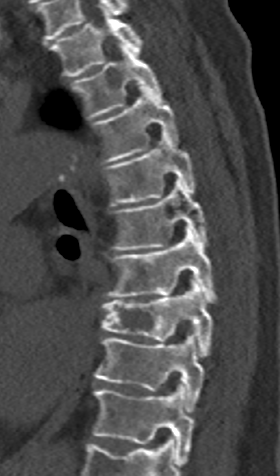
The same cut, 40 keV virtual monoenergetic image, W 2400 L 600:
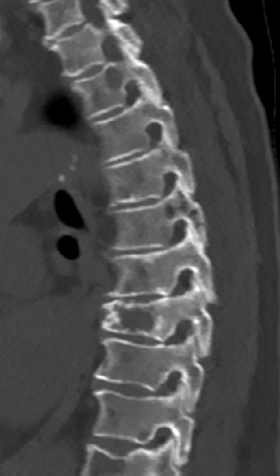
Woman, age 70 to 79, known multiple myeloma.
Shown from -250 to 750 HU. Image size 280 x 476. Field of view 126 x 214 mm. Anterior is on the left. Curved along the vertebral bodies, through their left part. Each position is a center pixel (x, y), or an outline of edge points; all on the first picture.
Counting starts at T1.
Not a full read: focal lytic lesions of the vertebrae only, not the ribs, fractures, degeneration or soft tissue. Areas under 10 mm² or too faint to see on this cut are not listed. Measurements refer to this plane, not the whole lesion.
Top picture: spine CT, sagittal reformat, standard (polyenergetic) image; low-dose, no contrast.
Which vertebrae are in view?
Vertebrae in view: T1 to T11.
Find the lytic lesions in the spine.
5 mm osteolytic lesion, at center (94, 94).
10 mm osteolytic lesion, at center (114, 77).
6 mm osteolytic lesion, at center (124, 191).
6 mm osteolytic lesion, at center (169, 211).
7 mm osteolytic lesion, at center (141, 268).
18 mm osteolytic lesion, at center (136, 319).
6 mm osteolytic lesion, at center (126, 357).
5 mm osteolytic lesion, at center (111, 412).
5 mm osteolytic lesion, at center (142, 435).
Partly shown osteolytic lesion, at center (106, 463).
Partly shown osteolytic lesion, at center (160, 469).